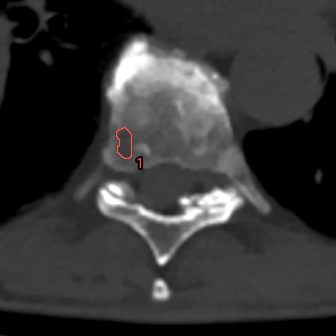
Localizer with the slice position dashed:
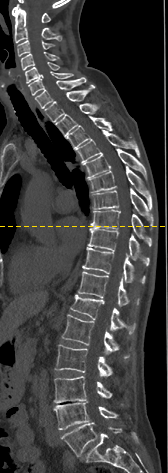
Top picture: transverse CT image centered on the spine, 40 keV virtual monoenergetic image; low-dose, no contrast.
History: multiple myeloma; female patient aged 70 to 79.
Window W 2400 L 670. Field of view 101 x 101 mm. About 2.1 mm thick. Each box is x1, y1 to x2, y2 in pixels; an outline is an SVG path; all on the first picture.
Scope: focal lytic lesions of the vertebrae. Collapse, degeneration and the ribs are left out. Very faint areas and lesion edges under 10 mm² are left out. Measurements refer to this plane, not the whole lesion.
The slice cuts parts of T8 and T9.
T8 lies at x1=98 y1=39 x2=239 y2=264.
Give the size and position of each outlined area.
1. Lytic lesion, 0.9 x 0.4 cm, at x1=117 y1=128 x2=130 y2=157.